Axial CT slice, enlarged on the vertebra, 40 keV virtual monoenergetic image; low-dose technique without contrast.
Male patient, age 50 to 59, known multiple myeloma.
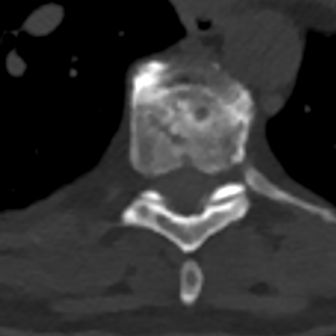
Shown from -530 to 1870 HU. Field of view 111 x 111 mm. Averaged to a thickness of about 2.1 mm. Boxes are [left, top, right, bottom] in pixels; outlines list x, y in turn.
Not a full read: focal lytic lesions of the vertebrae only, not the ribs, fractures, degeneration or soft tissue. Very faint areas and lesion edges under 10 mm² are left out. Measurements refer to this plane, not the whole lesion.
Thoracic spine.
The slice cuts parts of T8, T9 and T10.
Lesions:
- Lytic lesion, 0.9 x 0.5 cm, at [139, 138, 153, 163].